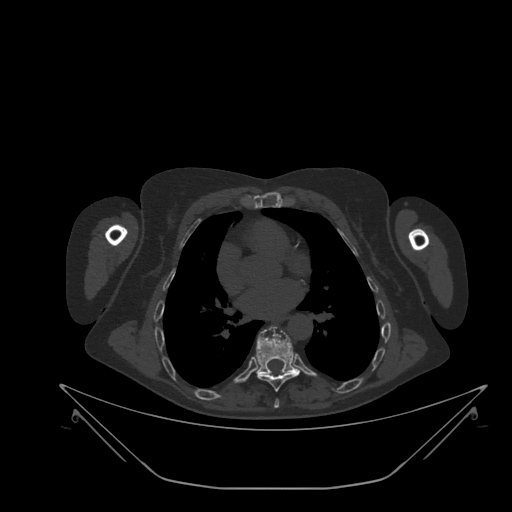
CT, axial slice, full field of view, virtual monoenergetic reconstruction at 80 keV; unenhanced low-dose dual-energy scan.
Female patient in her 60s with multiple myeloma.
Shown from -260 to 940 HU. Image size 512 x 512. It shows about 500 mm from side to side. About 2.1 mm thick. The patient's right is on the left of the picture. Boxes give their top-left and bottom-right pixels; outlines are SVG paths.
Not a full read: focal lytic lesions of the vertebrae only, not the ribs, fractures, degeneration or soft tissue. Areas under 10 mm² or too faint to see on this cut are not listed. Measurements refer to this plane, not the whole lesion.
Thoracic spine.
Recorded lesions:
Lytic lesion, 10 by 8 mm, seen as 2 separate areas, of which the first was measured, x1=264 y1=330 x2=272 y2=337 and x1=276 y1=329 x2=285 y2=339.
Summary: one lytic lesion.